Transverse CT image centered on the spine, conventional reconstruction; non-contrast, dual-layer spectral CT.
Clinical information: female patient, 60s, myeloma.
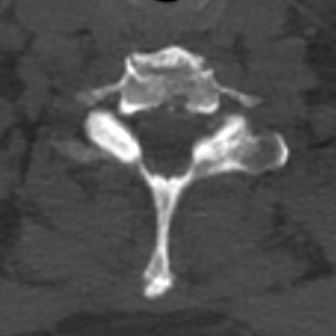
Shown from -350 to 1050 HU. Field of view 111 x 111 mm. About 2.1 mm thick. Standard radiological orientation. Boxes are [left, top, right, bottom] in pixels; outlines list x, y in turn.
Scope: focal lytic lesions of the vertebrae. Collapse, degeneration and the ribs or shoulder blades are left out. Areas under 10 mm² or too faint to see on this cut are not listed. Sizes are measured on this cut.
Cervical and thoracic spine.
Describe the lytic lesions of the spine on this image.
No lytic lesion was outlined on this cut.